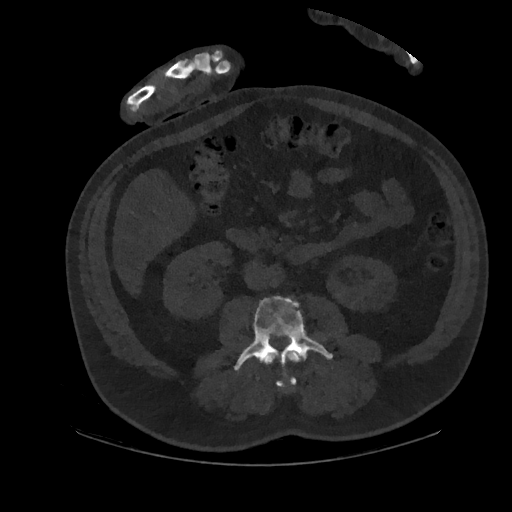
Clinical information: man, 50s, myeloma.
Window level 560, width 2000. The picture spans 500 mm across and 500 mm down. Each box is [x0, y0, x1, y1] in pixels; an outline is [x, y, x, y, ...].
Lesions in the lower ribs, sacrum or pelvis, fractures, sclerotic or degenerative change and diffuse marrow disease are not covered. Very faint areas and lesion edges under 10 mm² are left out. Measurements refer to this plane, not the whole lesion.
Axial CT slice of the trunk, virtual monoenergetic reconstruction at 40 keV; low-dose technique without contrast.
Lumbar spine.
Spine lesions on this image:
22 mm lytic lesion, at [256, 307, 272, 328]. 10 mm lytic lesion, at [271, 302, 277, 311].
Total: two lytic lesions. The largest measures 22 mm.